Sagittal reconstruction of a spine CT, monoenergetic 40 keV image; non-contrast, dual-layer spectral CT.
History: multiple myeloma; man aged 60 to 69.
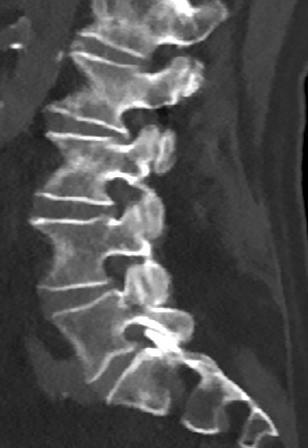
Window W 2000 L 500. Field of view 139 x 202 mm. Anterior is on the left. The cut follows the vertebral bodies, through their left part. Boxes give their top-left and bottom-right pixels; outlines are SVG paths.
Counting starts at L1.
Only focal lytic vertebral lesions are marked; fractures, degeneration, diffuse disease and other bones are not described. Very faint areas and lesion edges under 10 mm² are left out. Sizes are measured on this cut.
Vertebrae in view: L1 to L5.
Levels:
L1: x1=79 y1=0 x2=228 y2=95; L2: x1=51 y1=50 x2=189 y2=172; L3: x1=38 y1=125 x2=163 y2=238; L4: x1=30 y1=202 x2=169 y2=304; L5: x1=51 y1=266 x2=193 y2=382
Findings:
Focal lytic lesion, partly visible, at x1=131 y1=0 x2=150 y2=15.
Total: one focal lytic lesion.